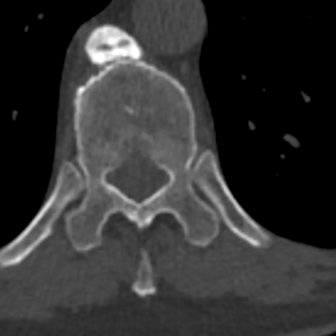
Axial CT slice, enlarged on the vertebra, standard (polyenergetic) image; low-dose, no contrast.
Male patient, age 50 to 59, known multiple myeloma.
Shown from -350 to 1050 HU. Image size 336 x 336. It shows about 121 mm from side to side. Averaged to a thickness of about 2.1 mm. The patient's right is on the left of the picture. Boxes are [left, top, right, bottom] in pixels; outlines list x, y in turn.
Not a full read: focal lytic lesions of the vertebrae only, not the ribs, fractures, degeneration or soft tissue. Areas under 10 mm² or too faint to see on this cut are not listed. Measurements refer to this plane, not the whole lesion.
Thoracic spine.
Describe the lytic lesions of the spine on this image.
11 x 6 mm lytic lesion, outline [141, 107, 143, 117, 156, 118, 157, 120, 157, 129, 153, 134, 149, 134, 146, 129, 134, 121, 140, 116].